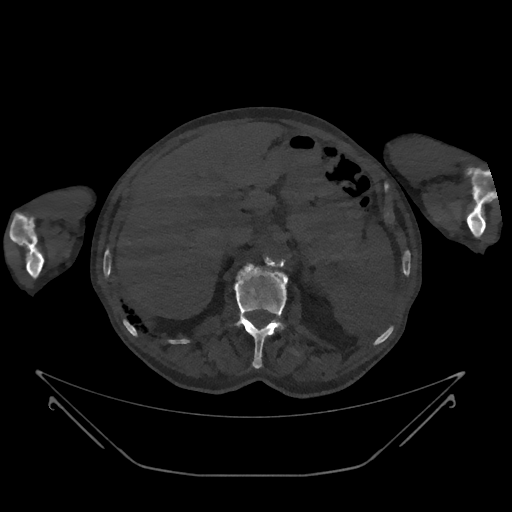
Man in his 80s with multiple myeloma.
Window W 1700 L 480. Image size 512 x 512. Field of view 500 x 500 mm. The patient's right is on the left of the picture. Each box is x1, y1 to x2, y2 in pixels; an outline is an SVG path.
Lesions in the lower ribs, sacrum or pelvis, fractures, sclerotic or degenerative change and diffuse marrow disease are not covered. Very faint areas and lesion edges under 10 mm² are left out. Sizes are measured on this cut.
Transverse CT image of the body, monoenergetic 40 keV image; unenhanced low-dose dual-energy scan.
Region: lumbar spine.
The vertebra's cross-section is at x1=234 y1=264 x2=287 y2=367.
Lesions:
No lytic lesion was outlined on this cut.